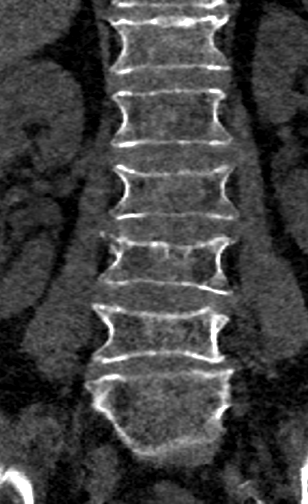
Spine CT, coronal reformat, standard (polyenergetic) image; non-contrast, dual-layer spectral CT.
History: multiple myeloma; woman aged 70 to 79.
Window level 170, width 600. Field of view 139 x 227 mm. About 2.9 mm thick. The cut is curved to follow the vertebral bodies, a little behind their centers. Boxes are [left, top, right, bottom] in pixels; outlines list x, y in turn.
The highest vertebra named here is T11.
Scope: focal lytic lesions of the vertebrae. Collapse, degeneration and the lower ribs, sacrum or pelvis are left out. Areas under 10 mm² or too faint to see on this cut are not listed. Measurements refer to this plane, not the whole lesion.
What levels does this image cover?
The image shows T11 to L5.
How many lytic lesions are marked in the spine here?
Four osteolytic lesions.
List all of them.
Osteolytic lesion, 6 mm, at [132, 180, 144, 188].
Osteolytic lesion, 15 mm, outline [199, 249, 206, 249, 215, 255, 215, 272, 203, 281, 196, 281, 192, 275, 194, 258, 190, 254, 194, 250].
Osteolytic lesion, 14 mm, outline [194, 319, 200, 320, 208, 329, 208, 337, 206, 340, 201, 340, 197, 332, 188, 331, 181, 323].
Osteolytic lesion, 11 mm, outline [118, 387, 125, 387, 131, 398, 132, 407, 124, 411, 118, 410, 115, 406, 115, 390].